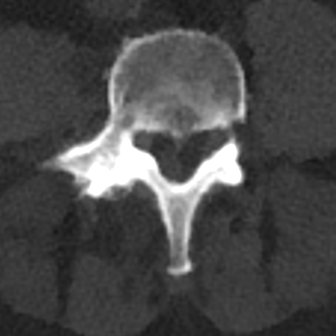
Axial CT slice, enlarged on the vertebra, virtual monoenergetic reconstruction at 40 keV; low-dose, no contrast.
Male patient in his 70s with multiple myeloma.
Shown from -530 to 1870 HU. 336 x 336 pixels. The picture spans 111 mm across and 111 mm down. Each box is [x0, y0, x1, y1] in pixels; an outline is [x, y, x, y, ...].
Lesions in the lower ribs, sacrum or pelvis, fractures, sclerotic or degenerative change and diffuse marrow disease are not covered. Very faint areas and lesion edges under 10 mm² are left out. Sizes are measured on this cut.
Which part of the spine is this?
Region: lumbar spine.
Vertebra: [52, 29, 243, 274].
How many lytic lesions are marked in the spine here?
No lytic lesion was outlined on this cut.